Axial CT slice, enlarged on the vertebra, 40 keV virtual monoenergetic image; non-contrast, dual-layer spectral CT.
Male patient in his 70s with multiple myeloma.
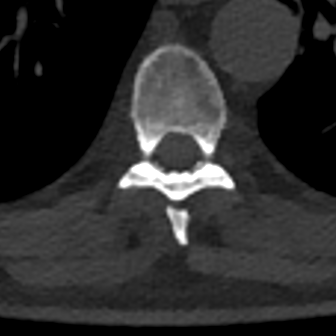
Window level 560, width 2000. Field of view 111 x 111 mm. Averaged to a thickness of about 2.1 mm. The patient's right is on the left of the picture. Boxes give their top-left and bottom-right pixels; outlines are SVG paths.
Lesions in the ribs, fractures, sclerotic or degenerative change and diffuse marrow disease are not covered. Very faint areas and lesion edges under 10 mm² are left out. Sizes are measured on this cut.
Thoracic spine.
Levels in the slice: T6 and T7.
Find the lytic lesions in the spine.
6 x 3 mm lytic lesion, at x1=185 y1=58 x2=196 y2=73.
Summary: one lytic lesion.